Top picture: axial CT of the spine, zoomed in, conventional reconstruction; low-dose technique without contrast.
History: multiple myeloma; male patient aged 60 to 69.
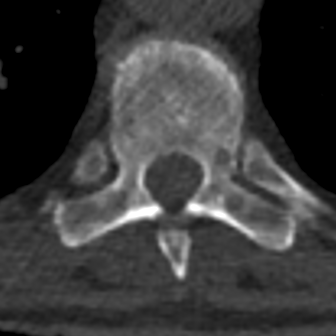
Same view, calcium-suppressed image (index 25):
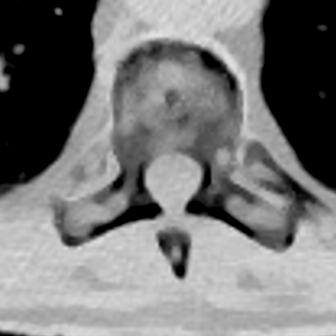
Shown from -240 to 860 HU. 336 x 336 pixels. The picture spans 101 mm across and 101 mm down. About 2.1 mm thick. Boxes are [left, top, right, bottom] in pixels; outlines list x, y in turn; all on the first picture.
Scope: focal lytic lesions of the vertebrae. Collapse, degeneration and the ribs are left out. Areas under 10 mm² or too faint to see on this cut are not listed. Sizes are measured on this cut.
The slice lies in the thoracic spine.
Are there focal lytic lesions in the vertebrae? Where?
5 by 5 mm focal osteolytic lesion, at [214, 149, 229, 164].